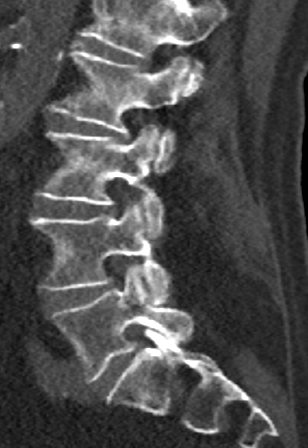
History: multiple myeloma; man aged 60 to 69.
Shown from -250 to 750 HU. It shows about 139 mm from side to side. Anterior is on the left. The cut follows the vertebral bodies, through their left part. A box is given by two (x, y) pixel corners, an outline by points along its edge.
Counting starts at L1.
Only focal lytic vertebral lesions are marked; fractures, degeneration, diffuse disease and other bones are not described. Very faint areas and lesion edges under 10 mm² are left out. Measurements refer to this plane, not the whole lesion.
Spine CT, sagittal reformat, conventional image; unenhanced low-dose dual-energy scan.
Vertebrae in view: L1 to L5.
Vertebrae:
L1: (79, 0)-(228, 95); L2: (51, 50)-(189, 172); L3: (38, 125)-(163, 238); L4: (30, 202)-(169, 304); L5: (51, 266)-(193, 382)
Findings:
Focal osteolytic lesion, partly shown, at (131, 0)-(150, 15).
In all, one focal osteolytic lesion on this image.